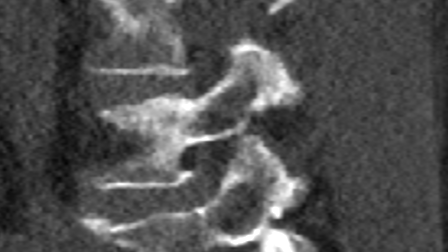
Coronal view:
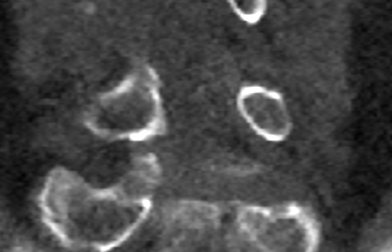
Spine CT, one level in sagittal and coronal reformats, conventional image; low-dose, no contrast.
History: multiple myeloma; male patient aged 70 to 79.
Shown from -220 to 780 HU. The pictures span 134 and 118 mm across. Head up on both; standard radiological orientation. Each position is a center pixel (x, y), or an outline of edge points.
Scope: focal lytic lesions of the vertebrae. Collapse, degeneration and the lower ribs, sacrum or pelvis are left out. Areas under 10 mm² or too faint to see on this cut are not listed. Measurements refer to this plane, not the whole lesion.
The pictures show the lumbar spine.
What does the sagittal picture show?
- Focal lytic lesion, partly visible, at center (186, 14).
- Focal lytic lesion, 9 mm, at center (218, 122).
- Focal lytic lesion, partly visible, at center (184, 243).
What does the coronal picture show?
- Focal lytic lesion, 14 mm, at center (119, 120).
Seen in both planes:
Sagittal center (218, 122) matches coronal center (119, 120).